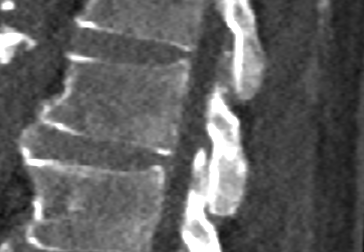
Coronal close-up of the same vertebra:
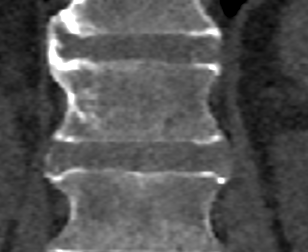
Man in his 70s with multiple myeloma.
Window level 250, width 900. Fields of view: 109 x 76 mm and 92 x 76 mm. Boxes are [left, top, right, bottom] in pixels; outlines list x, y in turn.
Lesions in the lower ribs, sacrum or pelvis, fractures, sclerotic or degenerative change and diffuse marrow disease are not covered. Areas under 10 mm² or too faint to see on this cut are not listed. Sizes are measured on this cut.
Sagittal and coronal CT close-ups of one vertebra, conventional image; unenhanced low-dose dual-energy scan.
Region: thoracic and lumbar spine.
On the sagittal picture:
No lytic lesion was outlined on this cut.
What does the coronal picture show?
No lytic lesion is recorded on this cut.